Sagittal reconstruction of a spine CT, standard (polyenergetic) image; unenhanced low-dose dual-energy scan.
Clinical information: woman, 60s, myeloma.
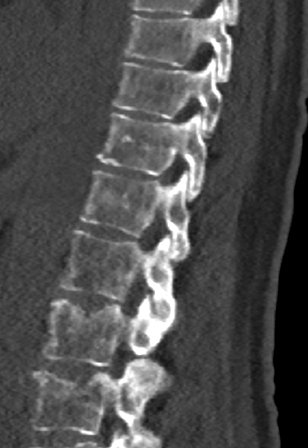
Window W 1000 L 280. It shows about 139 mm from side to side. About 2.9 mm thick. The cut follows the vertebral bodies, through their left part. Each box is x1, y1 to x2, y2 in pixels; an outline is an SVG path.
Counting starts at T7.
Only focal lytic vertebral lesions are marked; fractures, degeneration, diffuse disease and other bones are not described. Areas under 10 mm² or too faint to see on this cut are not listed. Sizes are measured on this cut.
The image shows T7 to L3.
Recorded lesions:
- 0.5 x 0.3 cm focal lytic lesion, at x1=155 y1=81 x2=164 y2=89.
- 1.0 x 0.8 cm focal lytic lesion, at x1=73 y1=272 x2=91 y2=289.
- 0.7 x 0.5 cm focal lytic lesion, at x1=80 y1=242 x2=93 y2=253.
- 0.8 x 0.4 cm focal lytic lesion, at x1=58 y1=315 x2=67 y2=331.
- 0.8 x 0.6 cm focal lytic lesion, at x1=43 y1=405 x2=59 y2=418.